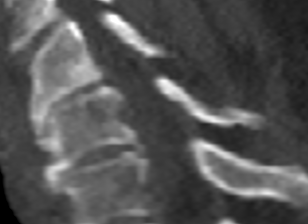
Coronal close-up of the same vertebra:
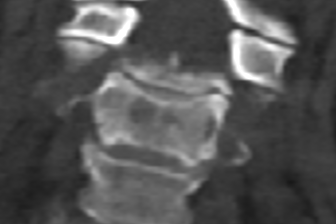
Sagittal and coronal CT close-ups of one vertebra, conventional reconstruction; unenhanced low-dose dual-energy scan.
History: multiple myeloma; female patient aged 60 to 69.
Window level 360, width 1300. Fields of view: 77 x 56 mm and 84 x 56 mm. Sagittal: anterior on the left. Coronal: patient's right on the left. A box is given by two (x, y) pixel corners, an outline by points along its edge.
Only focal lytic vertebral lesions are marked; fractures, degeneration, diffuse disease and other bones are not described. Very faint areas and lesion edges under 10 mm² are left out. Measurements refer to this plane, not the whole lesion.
Region: cervical spine.
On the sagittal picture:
7 mm focal osteolytic lesion, at (86, 99)-(105, 124).
8 mm focal osteolytic lesion, at (114, 166)-(142, 194).
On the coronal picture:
7 mm focal osteolytic lesion, at (131, 98)-(155, 124).
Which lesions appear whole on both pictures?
The lesion at (86, 99)-(105, 124) (sagittal) is the one at (131, 98)-(155, 124) (coronal): 5 mm front to back, 6 mm side to side, 7 mm tall.